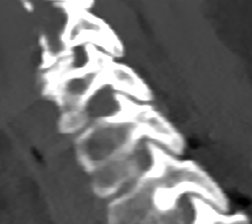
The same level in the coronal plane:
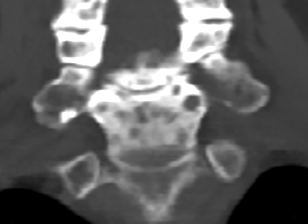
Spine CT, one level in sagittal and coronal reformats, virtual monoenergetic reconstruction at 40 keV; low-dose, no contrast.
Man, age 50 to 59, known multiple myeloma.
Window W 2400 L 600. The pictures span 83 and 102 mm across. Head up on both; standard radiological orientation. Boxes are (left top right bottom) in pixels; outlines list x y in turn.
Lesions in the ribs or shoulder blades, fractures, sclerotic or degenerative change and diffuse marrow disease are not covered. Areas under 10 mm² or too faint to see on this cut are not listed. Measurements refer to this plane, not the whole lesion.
The pictures show the cervical and thoracic spine.
Centered on C7. Also in view: C5, C6, T1, T2 and T3.
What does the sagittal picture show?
[{"label": "osteolytic lesion", "size": "6 x 4 mm", "location": "(70 79 84 92)"},
{"label": "osteolytic lesion", "size": "9 x 7 mm", "location": "in 2 parts (size of the first), (86 139 113 159) and (91 168 114 184)"},
{"label": "osteolytic lesion", "size": "partly shown", "location": "(119 208 145 223)"}]
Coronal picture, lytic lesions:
[{"label": "osteolytic lesion", "size": "5 x 4 mm", "location": "(183 96 199 109)"},
{"label": "osteolytic lesion", "size": "17 x 10 mm", "location": "outline (172 168 178 168 181 171 171 174 168 191 158 193 155 198 149 198 130 177 133 172 152 174)"}]
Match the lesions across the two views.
Sagittal (70 79 84 92) matches coronal (183 96 199 109); AP 5 mm, transverse 5 mm, craniocaudal 4 mm.